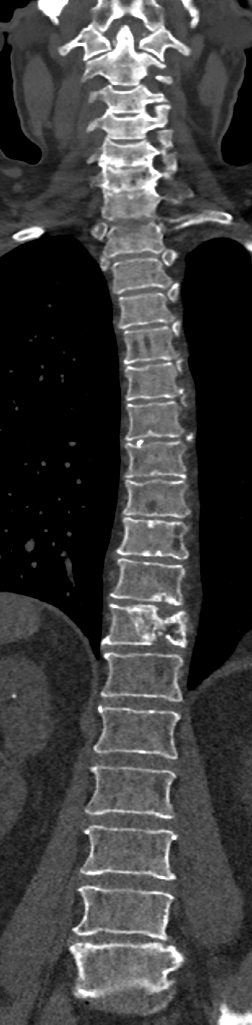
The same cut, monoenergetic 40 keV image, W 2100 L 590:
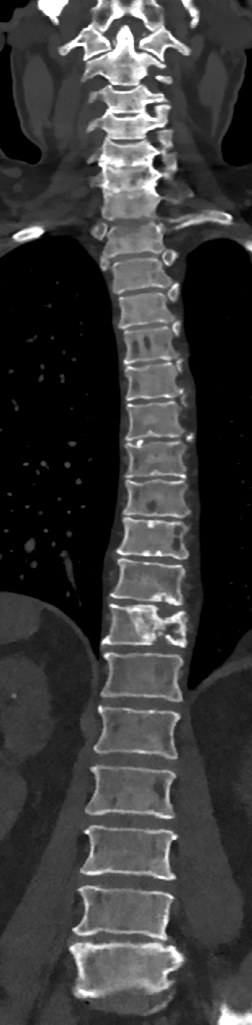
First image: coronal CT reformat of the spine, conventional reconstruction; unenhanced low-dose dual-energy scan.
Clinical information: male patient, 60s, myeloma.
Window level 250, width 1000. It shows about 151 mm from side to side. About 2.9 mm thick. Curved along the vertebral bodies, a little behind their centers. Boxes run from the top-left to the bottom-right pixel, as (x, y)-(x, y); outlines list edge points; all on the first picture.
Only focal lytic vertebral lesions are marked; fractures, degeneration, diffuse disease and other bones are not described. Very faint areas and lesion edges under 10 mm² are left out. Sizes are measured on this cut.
The image shows C1 to L5.
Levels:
C1: (59, 24)-(189, 61); C2: (82, 25)-(172, 85); C3: (89, 85)-(165, 112); C4: (88, 105)-(169, 139); C5: (87, 130)-(172, 166); C6: (90, 155)-(177, 192); C7: (101, 185)-(193, 219); T1: (103, 219)-(164, 256); T2: (111, 257)-(170, 293); T3: (118, 293)-(174, 328); T4: (124, 327)-(177, 363); T5: (124, 363)-(182, 400); T6: (126, 401)-(183, 439); T7: (125, 441)-(186, 477); T8: (123, 480)-(189, 517); T9: (116, 517)-(188, 558); T10: (110, 559)-(183, 604); T11: (101, 604)-(187, 646); T12: (101, 653)-(182, 701); L1: (93, 706)-(179, 758); L2: (85, 766)-(175, 818); L3: (80, 826)-(175, 879); L4: (74, 885)-(173, 939); L5: (70, 943)-(182, 996)
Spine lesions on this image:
Lytic lesion, 5 x 4 mm, at (123, 75)-(130, 81). Lytic lesion, 10 x 5 mm, at (132, 341)-(139, 356). 9 x 4 mm lytic lesion, at (144, 336)-(150, 349). Lytic lesion, 5 x 3 mm, at (133, 382)-(138, 389). Lytic lesion, 8 x 6 mm, at (145, 500)-(157, 512). 8 x 5 mm lytic lesion, in 2 parts (size of the first), (171, 538)-(180, 549) and (175, 526)-(182, 534). 10 x 8 mm lytic lesion, at (164, 572)-(178, 587). 10 x 7 mm lytic lesion, at (166, 625)-(180, 638). Lytic lesion, 5 x 3 mm, at (113, 725)-(118, 731). 10 x 4 mm lytic lesion, at (163, 734)-(169, 749). 5 x 3 mm lytic lesion, at (111, 797)-(117, 805). 12 x 7 mm lytic lesion, at (153, 779)-(164, 798). 6 x 4 mm lytic lesion, at (95, 892)-(101, 901).
Total: 13 lytic lesions. The largest measures 12 x 7 mm.